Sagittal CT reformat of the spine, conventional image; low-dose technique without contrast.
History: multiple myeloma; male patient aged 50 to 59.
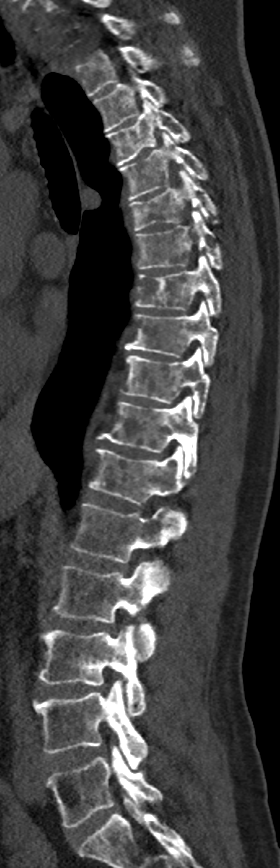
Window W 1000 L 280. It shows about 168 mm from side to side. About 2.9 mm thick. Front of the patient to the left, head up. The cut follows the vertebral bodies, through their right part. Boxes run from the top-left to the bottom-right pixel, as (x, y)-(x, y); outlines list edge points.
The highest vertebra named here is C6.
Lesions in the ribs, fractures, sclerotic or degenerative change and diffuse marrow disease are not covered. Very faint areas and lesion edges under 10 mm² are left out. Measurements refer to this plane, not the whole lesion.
Levels shown: C6 to L5.
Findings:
Lytic lesion, partly visible, seen as 3 separate areas, outline (32, 0) (38, 0) (46, 12) (58, 5) (68, 9) (88, 19) (90, 26) (102, 35) (101, 49) (95, 55) (88, 56) (85, 62) (78, 58) (73, 60) (75, 74) (83, 76) (80, 80) (51, 69) (26, 42) (30, 32) (23, 30) (25, 27) (20, 20) (35, 3), (89, 71)-(101, 90) and (79, 84)-(85, 92).
Lytic lesion, 8 x 4 mm, at (102, 99)-(110, 110).
Lytic lesion, 6 x 3 mm, seen as 2 separate areas, of which the first was measured, (135, 138)-(144, 143) and (119, 132)-(124, 137).
Lytic lesion, 8 x 6 mm, at (135, 160)-(146, 172).
Lytic lesion, 12 x 6 mm, at (145, 213)-(164, 222).
Lytic lesion, 6 x 3 mm, at (152, 251)-(160, 256).
Lytic lesion, 11 x 5 mm, at (171, 253)-(188, 263).
Lytic lesion, 14 x 11 mm, seen as 3 separate areas, of which the first was measured, (138, 276)-(157, 299), (166, 279)-(174, 295) and (167, 299)-(173, 306).
Lytic lesion, 5 x 4 mm, at (179, 276)-(186, 282).
Lytic lesion, 16 x 9 mm, at (143, 325)-(161, 348).
Lytic lesion, 7 x 5 mm, seen as 2 separate areas, of which the first was measured, (148, 380)-(155, 390) and (141, 371)-(147, 379).
Lytic lesion, 6 x 5 mm, at (161, 365)-(169, 372).
Lytic lesion, 14 x 9 mm, at (122, 412)-(139, 435).
Lytic lesion, 5 x 3 mm, at (136, 439)-(142, 444).
Lytic lesion, 5 x 5 mm, at (149, 440)-(156, 447).
Lytic lesion, 8 x 7 mm, at (158, 427)-(169, 438).
Lytic lesion, 17 x 8 mm, seen as 2 separate areas, of which the first was measured, (105, 478)-(130, 490) and (121, 471)-(131, 479).
Lytic lesion, 7 x 5 mm, at (118, 460)-(127, 468).
Lytic lesion, 12 x 9 mm, at (143, 520)-(160, 535).
Lytic lesion, 12 x 6 mm, seen as 2 separate areas, of which the first was measured, (87, 586)-(105, 596) and (70, 585)-(82, 604).
Lytic lesion, 20 x 11 mm, at (57, 777)-(79, 808).